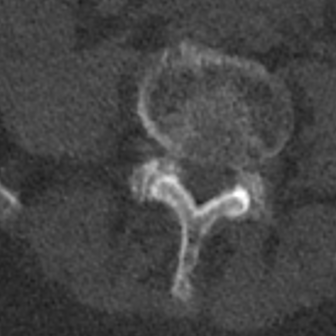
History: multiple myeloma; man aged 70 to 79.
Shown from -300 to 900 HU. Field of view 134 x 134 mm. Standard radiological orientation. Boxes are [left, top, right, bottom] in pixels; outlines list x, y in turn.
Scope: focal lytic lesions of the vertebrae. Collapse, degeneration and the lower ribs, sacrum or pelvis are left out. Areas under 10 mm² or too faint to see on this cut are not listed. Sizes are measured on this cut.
Spine CT, axial close-up, 80 keV virtual monoenergetic image; non-contrast, dual-layer spectral CT.
Lumbar spine.
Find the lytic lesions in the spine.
12 x 7 mm lytic lesion, seen as 3 separate areas, of which the first was measured, outline [183, 72, 189, 72, 194, 79, 190, 86, 193, 94, 185, 100, 182, 100, 184, 86, 178, 84, 178, 82, 183, 80], [152, 87, 166, 117] and [165, 106, 176, 113]. Lytic lesion, 8 x 5 mm, at [260, 128, 273, 147].
Summary: two lytic lesions. The largest measures 12 x 7 mm.